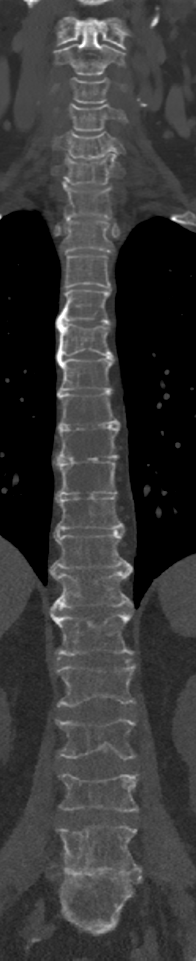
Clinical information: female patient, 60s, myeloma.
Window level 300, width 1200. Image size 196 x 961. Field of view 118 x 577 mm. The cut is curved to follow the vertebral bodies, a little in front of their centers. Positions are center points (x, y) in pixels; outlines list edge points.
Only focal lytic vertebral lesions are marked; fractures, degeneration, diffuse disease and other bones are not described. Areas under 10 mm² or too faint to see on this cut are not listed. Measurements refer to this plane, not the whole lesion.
Coronal reconstruction of a spine CT, virtual monoenergetic reconstruction at 80 keV; low-dose technique without contrast.
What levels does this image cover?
The image shows C1 to L5.
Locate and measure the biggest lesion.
25 x 15 mm osteolytic lesion, in 2 parts (size of the first), outline (95, 430) (103, 430) (106, 433) (106, 444) (100, 450) (100, 453) (95, 455) (74, 455) (66, 444) (70, 436) (75, 432) and center (80, 478).
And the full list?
- 18 x 8 mm osteolytic lesion, at center (85, 53).
- 5 x 3 mm osteolytic lesion, at center (101, 85).
- 5 x 3 mm osteolytic lesion, at center (75, 177).
- 10 x 6 mm osteolytic lesion, at center (100, 173).
- 6 x 3 mm osteolytic lesion, at center (103, 207).
- 12 x 7 mm osteolytic lesion, at center (98, 341).
- 8 x 6 mm osteolytic lesion, at center (84, 380).
- 25 x 15 mm osteolytic lesion, in 2 parts (size of the first), outline (95, 430) (103, 430) (106, 433) (106, 444) (100, 450) (100, 453) (95, 455) (74, 455) (66, 444) (70, 436) (75, 432) and center (80, 478).
- 17 x 13 mm osteolytic lesion, at center (77, 510).
- 16 x 6 mm osteolytic lesion, in 2 parts (size of the first), center (69, 551) and center (93, 551).
- 12 x 6 mm osteolytic lesion, at center (73, 846).
- 12 x 11 mm osteolytic lesion, at center (107, 840).